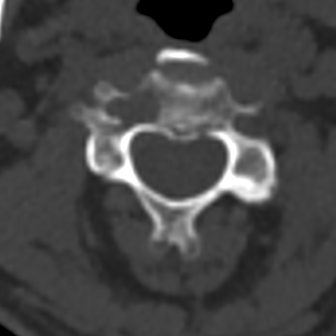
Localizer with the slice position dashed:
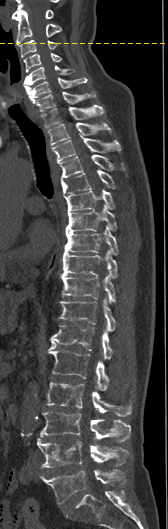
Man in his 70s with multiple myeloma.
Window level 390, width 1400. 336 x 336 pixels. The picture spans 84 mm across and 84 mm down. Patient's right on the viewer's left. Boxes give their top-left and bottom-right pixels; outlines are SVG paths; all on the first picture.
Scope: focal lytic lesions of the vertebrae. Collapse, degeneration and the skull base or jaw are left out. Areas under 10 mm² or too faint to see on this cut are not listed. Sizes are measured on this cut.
First image: axial CT slice, enlarged on the vertebra, standard (polyenergetic) image; low-dose technique without contrast.
This is C3.
Vertebra: x1=71 y1=69 x2=277 y2=260.
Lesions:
Focal lytic lesion, 1.2 x 0.8 cm, outline M147 89L152 90L160 100L155 118L124 127L122 114L130 94Z; mean about 50 HU.